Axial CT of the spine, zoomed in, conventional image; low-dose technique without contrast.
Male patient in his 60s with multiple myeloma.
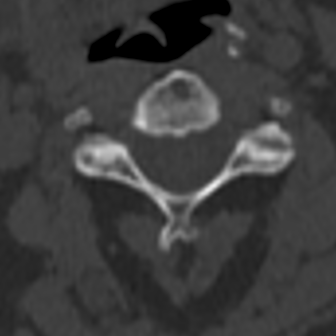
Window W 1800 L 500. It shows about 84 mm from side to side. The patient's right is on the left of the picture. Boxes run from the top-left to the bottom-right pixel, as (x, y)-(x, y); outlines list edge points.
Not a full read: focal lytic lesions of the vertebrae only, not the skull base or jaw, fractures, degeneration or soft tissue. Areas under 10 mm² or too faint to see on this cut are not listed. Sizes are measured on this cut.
The slice lies in the cervical spine.
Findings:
6 mm lytic lesion, at (170, 79)-(188, 99).
In all, one lytic lesion on this image.